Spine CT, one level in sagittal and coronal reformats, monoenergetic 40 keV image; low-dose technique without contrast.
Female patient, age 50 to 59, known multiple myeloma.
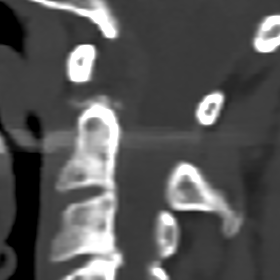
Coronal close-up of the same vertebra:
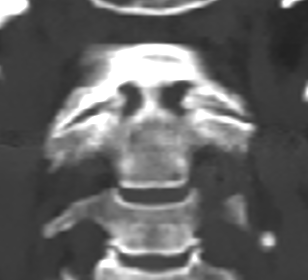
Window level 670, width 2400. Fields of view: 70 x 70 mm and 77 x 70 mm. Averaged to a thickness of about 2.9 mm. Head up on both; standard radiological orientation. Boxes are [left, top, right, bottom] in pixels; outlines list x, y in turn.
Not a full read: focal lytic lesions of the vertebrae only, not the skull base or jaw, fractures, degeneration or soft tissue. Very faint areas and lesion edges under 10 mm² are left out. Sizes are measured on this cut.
Cervical spine.
Centered on C2. Also in view: C1, C3 and C4.
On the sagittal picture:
No focal lytic lesion is marked on this image.
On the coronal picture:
No lytic lesion was outlined on this cut.